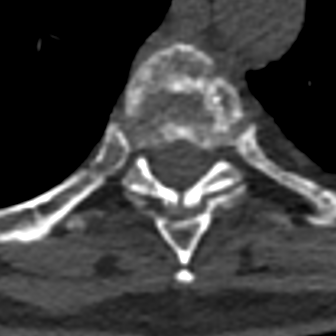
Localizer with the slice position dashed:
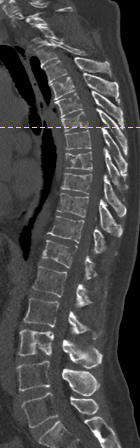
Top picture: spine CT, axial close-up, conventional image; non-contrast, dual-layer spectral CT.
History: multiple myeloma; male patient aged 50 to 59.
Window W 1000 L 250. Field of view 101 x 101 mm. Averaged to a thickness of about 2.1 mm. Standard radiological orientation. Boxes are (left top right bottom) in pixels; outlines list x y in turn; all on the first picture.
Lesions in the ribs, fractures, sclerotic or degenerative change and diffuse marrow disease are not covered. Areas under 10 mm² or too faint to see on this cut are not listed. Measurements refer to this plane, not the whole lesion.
Levels in the slice: T6 and T7.
The vertebra's cross-section is at (125 45 243 262).
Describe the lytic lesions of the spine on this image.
Lytic lesion, 10 by 5 mm, at (171 55 201 76).
Lytic lesion, 7 by 3 mm, at (220 91 229 112).